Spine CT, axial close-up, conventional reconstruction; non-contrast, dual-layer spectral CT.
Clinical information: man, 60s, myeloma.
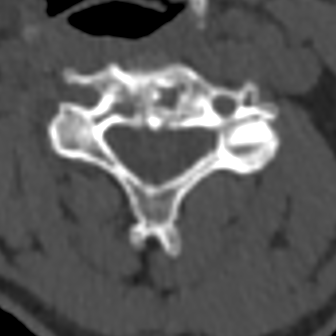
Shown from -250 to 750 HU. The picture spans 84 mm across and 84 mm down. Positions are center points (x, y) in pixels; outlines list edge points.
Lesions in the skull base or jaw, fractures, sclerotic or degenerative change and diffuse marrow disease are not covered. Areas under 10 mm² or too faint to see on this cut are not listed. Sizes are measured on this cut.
Cervical spine.
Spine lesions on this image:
5 x 3 mm focal osteolytic lesion, at center (124, 109). 8 x 4 mm focal osteolytic lesion, at center (170, 95).
Total: two focal osteolytic lesions. The largest measures 8 x 4 mm.